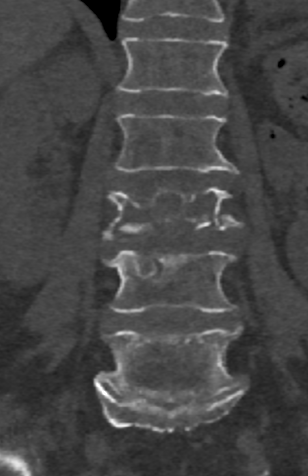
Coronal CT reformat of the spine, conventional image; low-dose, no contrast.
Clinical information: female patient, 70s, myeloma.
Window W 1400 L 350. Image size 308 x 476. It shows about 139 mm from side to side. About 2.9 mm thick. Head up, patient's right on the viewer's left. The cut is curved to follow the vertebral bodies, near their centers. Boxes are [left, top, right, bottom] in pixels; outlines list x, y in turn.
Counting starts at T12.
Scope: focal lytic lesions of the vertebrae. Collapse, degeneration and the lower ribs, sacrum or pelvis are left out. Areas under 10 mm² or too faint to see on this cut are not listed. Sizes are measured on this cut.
Vertebrae in view: T12 to L5.
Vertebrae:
T12: [120, 0, 223, 22]
L1: [117, 38, 227, 95]
L2: [114, 114, 238, 172]
L3: [102, 188, 241, 239]
L4: [105, 250, 236, 312]
L5: [98, 327, 240, 400]
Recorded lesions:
[{"label": "osteolytic lesion", "size": "4 by 3 mm", "location": "[184, 53, 193, 59]"},
{"label": "osteolytic lesion", "size": "18 by 14 mm", "location": "outline [146, 129, 153, 131, 156, 134, 156, 141, 160, 142, 160, 150, 155, 152, 159, 148, 157, 146, 151, 146, 149, 148, 151, 151, 149, 154, 151, 163, 144, 161, 133, 166, 135, 162, 133, 158, 135, 145, 133, 144, 132, 147, 129, 148, 129, 136, 131, 136, 130, 140, 133, 141]"},
{"label": "osteolytic lesion", "size": "48 by 18 mm", "location": "outline [209, 193, 213, 193, 216, 199, 214, 208, 209, 213, 205, 212, 192, 218, 191, 221, 195, 224, 192, 227, 155, 229, 151, 220, 144, 223, 127, 221, 121, 223, 119, 230, 136, 237, 118, 237, 117, 224, 122, 219, 122, 211, 129, 205, 139, 210, 149, 209, 153, 214, 159, 195, 174, 194, 183, 205, 188, 206, 197, 196]"}]